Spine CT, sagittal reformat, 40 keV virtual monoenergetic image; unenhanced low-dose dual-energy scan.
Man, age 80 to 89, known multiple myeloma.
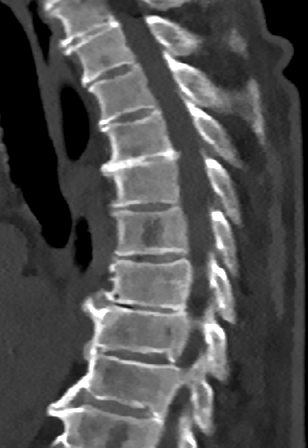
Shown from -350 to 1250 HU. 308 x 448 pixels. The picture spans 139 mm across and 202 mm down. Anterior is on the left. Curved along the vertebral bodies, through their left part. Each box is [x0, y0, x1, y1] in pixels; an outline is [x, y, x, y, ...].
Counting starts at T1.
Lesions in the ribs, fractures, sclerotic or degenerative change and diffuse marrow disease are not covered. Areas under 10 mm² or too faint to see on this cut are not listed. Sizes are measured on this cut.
The image shows T1 to T10.
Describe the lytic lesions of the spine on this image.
| Label | Size on this cut | Position |
|---|---|---|
| osteolytic lesion | 0.4 x 0.3 cm | [100, 57, 109, 64] |
| osteolytic lesion | 1.4 x 0.8 cm | [142, 218, 160, 246] |
| osteolytic lesion | partly shown | [106, 424, 128, 447] |